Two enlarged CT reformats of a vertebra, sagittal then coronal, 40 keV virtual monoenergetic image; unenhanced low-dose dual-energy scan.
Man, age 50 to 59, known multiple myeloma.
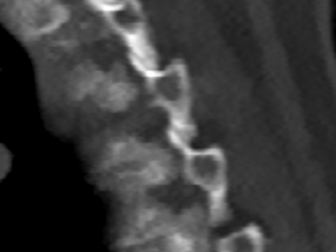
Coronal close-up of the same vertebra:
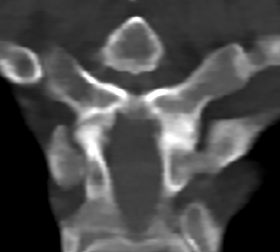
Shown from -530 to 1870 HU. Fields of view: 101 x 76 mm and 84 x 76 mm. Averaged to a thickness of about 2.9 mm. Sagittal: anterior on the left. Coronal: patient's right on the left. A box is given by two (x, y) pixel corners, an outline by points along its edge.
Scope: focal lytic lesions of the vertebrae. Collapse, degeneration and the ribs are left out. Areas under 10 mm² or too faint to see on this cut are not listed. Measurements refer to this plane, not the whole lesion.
Thoracic spine.
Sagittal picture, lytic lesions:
Lytic lesion, 8 by 6 mm, at (155, 79)-(180, 99).
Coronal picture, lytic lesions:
Lytic lesion, 8 by 6 mm, at (66, 79)-(89, 99).
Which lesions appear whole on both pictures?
The lesion at (155, 79)-(180, 99) (sagittal) is the one at (66, 79)-(89, 99) (coronal): 8 mm front to back, 7 mm side to side, 6 mm tall.